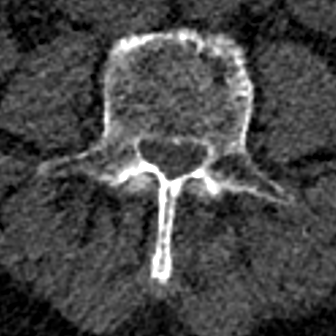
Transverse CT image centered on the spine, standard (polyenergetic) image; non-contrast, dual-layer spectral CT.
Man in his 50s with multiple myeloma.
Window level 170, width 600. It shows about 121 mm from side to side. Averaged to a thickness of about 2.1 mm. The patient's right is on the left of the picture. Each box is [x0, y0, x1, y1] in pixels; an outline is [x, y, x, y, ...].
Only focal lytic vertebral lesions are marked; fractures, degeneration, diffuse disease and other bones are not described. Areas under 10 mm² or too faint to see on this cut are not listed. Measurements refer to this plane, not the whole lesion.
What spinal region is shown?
The slice lies in the lumbar spine.
The vertebra's cross-section is at [39, 31, 293, 281].
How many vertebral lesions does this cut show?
One focal lytic lesion.
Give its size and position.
- Focal lytic lesion, 11 by 6 mm, seen as 2 separate areas, of which the first was measured, [210, 58, 226, 86] and [213, 111, 234, 130].